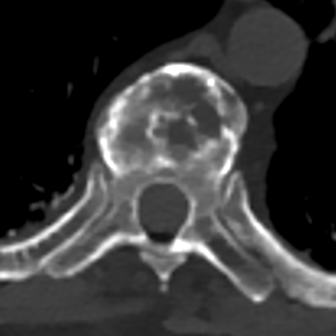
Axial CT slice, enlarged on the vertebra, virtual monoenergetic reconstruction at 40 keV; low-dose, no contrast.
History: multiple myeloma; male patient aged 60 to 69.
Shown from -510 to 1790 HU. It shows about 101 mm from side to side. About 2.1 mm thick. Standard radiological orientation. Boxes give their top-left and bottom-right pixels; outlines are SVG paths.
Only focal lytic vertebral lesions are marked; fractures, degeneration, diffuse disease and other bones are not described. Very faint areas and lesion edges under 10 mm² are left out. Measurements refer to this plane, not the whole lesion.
Thoracic spine.
Levels in the slice: T7 and T8.
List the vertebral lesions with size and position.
Focal lytic lesion, 22 mm, in 2 parts (size of the first), outline M181 76H194L206 87L204 97L219 119L213 133L207 134L202 130L201 123L195 120L186 105L169 98L153 97L157 86L170 89L172 81Z and x1=166 y1=119 x2=190 y2=145. 12 mm focal lytic lesion, outline M213 239H221L242 259V263L225 264L220 253L211 246Z.
In all, two focal lytic lesions on this image. Largest: 22 mm.